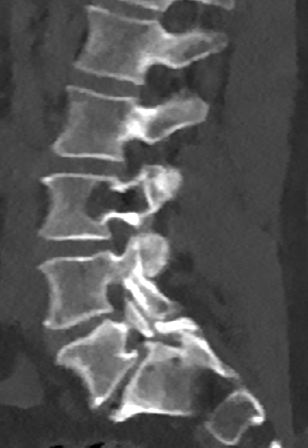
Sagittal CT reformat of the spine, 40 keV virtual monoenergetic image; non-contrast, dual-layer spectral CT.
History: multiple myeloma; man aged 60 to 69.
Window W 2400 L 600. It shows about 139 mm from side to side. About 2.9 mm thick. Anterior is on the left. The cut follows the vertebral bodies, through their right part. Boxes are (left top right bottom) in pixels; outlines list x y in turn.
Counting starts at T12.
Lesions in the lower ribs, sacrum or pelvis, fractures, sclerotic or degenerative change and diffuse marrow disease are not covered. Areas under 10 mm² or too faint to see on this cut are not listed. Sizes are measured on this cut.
The image shows T12 to L5.
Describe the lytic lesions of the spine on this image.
28 mm focal osteolytic lesion, outline (101 181 106 183 109 191 116 193 137 192 143 196 147 205 138 210 101 212 97 220 89 217 85 212 85 205 90 191 98 186).
7 mm focal osteolytic lesion, at (78 264 86 278).